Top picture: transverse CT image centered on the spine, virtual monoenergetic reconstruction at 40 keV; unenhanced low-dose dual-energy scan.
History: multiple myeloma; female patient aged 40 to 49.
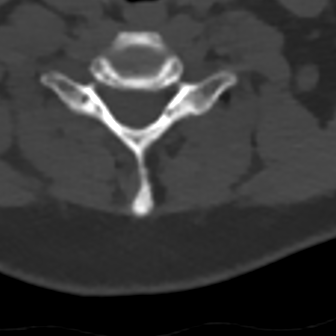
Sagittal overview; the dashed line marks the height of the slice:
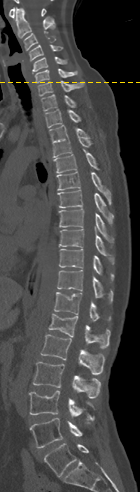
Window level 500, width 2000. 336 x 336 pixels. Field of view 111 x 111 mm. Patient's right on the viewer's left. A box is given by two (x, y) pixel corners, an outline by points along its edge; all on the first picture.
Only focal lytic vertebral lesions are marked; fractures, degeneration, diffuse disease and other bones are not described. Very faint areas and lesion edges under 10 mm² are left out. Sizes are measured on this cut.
The slice cuts parts of C6 and C7.
The vertebra's cross-section is at (41, 56)-(235, 215).
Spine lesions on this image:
No focal lytic lesion is marked on this image.